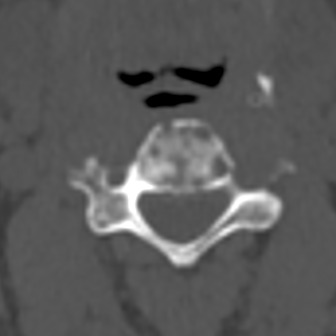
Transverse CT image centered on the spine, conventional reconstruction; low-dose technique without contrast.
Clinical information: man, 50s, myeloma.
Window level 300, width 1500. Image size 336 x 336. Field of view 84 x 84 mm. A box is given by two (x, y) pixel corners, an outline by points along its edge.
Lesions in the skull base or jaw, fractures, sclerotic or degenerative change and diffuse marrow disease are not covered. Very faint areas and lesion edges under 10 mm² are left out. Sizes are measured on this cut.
Cervical spine.
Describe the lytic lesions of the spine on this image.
Focal osteolytic lesion, 5 x 4 mm, at (211, 158)-(226, 176).